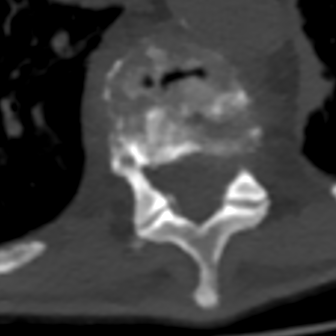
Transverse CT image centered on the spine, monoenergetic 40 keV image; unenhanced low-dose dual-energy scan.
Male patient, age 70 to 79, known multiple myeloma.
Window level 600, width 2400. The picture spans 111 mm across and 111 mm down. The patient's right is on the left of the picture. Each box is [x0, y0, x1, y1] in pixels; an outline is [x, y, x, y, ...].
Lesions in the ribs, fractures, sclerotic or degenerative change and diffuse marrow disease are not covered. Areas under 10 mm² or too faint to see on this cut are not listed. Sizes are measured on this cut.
Thoracic spine.
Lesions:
| Label | Size on this cut | Position |
|---|---|---|
| focal lytic lesion | 10 mm | [217, 62, 237, 90] |